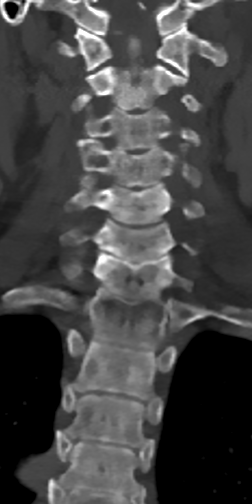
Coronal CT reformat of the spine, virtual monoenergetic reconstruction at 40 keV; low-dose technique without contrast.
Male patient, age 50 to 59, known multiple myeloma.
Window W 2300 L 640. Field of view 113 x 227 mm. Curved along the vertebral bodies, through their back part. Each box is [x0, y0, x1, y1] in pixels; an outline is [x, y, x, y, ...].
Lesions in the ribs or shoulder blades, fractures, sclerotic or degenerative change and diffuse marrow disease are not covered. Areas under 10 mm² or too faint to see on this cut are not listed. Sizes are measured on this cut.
Vertebrae in view: C1 to T5.
Lesions:
- 4 x 4 mm lytic lesion, at [101, 122, 109, 130].
- 8 x 5 mm lytic lesion, at [90, 156, 106, 166].
- 7 x 5 mm lytic lesion, at [101, 300, 115, 311].
- 16 x 10 mm lytic lesion, at [129, 301, 162, 322].
- 9 x 6 mm lytic lesion, at [85, 360, 97, 378].
- 8 x 4 mm lytic lesion, at [83, 407, 93, 425].